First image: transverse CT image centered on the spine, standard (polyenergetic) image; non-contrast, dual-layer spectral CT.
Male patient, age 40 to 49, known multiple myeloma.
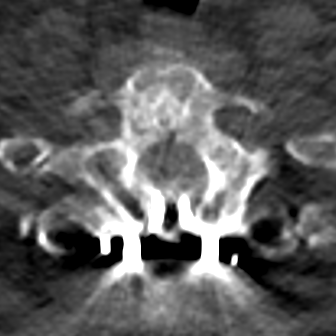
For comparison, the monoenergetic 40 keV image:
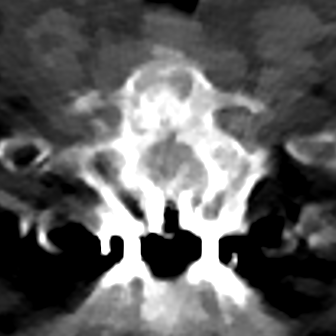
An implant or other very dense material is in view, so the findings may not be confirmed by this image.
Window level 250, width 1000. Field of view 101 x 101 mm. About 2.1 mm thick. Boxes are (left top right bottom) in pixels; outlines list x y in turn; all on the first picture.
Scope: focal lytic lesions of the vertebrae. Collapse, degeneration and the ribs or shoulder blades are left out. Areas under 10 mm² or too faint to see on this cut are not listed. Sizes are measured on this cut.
Cervical and thoracic spine.
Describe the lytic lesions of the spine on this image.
No focal lytic lesion is marked on this image.